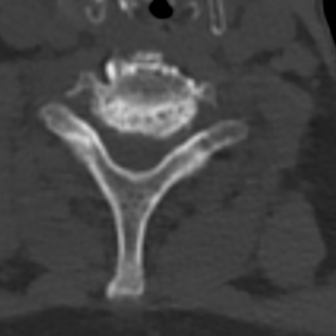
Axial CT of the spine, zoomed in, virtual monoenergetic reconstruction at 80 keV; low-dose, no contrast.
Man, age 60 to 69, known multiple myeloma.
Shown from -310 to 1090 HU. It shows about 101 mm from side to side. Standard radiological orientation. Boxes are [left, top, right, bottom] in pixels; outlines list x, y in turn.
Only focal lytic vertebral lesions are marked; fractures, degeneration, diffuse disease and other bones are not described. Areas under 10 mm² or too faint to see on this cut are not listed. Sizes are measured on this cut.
Region: cervical spine.
Levels in the slice: C6 and C7.
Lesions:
No focal lytic lesion is marked on this image.